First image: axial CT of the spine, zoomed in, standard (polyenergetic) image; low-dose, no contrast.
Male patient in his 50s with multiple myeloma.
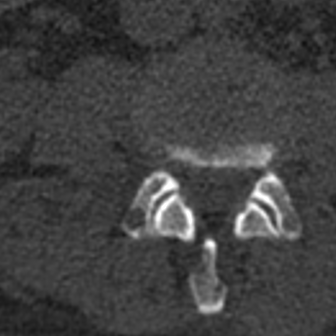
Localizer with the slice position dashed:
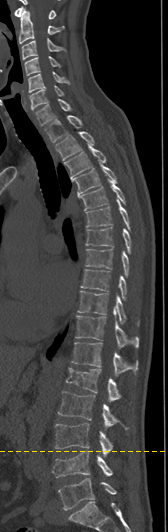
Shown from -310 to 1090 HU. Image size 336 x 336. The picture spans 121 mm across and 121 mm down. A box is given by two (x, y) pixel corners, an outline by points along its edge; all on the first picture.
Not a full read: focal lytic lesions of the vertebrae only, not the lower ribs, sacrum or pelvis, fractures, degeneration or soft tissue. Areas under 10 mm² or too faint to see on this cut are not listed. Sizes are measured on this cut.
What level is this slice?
The slice cuts parts of L3 and L4.
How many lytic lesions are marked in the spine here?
One lytic lesion.
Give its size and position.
- 8 by 6 mm lytic lesion, at (125, 208)-(142, 228).